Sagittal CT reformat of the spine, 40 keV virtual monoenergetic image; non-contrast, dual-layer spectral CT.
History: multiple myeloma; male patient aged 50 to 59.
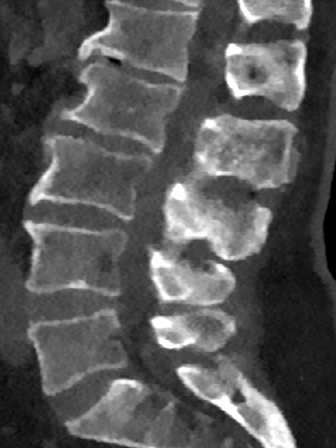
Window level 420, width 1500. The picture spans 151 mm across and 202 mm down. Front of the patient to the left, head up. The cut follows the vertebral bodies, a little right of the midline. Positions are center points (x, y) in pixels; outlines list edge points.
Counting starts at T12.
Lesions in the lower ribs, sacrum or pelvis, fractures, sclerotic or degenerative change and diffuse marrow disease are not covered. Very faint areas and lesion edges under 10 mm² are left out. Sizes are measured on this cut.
Vertebrae in view: T12 to L5.
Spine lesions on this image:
| Finding | Size | Location |
|---|---|---|
| lytic lesion | 10 x 6 mm | center (276, 153) |